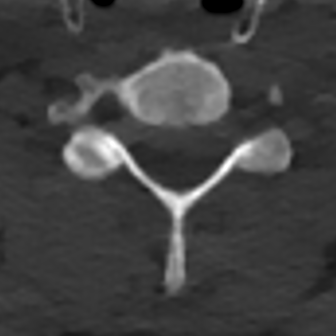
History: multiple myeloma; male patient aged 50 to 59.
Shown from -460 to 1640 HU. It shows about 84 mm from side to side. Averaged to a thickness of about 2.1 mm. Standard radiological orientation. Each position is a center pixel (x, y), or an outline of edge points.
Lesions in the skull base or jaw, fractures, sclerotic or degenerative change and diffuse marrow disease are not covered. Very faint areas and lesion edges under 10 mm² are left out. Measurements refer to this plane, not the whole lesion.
Axial CT of the spine, zoomed in, virtual monoenergetic reconstruction at 40 keV; low-dose technique without contrast.
The slice lies in the cervical spine.
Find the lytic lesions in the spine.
No lytic lesion is recorded on this cut.